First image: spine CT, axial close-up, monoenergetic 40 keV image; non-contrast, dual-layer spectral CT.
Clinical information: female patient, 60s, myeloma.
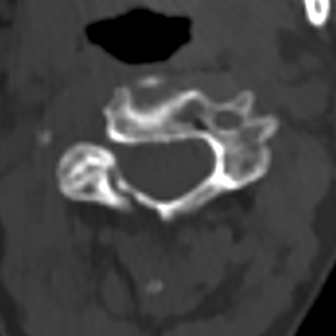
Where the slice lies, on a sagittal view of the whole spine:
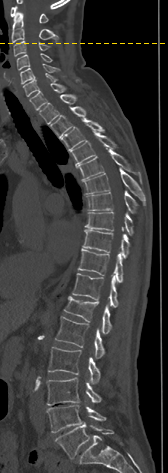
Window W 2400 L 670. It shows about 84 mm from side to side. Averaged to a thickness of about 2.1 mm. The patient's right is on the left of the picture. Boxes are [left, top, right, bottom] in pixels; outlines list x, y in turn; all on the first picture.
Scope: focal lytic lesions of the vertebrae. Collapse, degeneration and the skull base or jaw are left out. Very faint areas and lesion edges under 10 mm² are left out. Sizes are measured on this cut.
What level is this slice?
The slice cuts parts of C2 and C3.
The vertebra's cross-section is at [56, 87, 278, 219].
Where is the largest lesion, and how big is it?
- 8 mm osteolytic lesion, outline [192, 99, 199, 104, 196, 116, 205, 129, 194, 129, 190, 122, 177, 119, 178, 112].